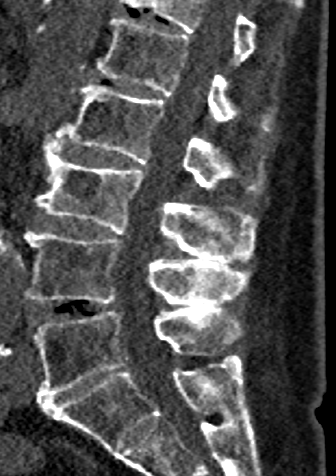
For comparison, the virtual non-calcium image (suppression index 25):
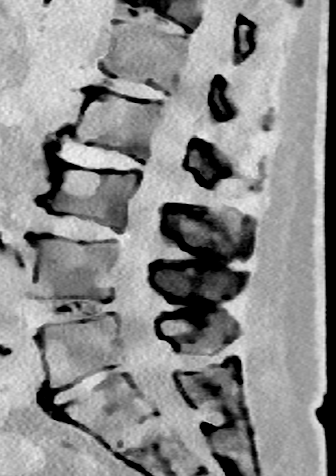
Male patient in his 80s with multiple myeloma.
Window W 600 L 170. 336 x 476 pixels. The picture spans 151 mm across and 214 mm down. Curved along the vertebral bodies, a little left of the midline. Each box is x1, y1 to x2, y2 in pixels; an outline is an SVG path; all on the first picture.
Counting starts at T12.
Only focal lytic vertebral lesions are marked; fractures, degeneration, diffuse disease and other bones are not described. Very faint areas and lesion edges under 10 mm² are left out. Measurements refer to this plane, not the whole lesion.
Top picture: sagittal reconstruction of a spine CT, conventional image; unenhanced low-dose dual-energy scan.
Vertebrae in view: T12 to L5.
Vertebrae:
T12: x1=123 y1=0 x2=254 y2=61; L1: x1=98 y1=20 x2=268 y2=123; L2: x1=55 y1=86 x2=231 y2=187; L3: x1=37 y1=140 x2=255 y2=262; L4: x1=24 y1=232 x2=248 y2=308; L5: x1=35 y1=308 x2=240 y2=393
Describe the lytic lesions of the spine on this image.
| Label | Size on this cut | Position |
|---|---|---|
| lytic lesion | 5 x 4 mm | seen as 2 separate areas, of which the first was measured, x1=128 y1=37 x2=137 y2=48 and x1=119 y1=52 x2=127 y2=63 |
| lytic lesion | 26 x 16 mm | x1=78 y1=100 x2=127 y2=139 |
| lytic lesion | 18 x 12 mm | x1=63 y1=171 x2=99 y2=197 |
| lytic lesion | 5 x 4 mm | x1=41 y1=285 x2=51 y2=294 |
| lytic lesion | 14 x 9 mm | x1=45 y1=340 x2=66 y2=369 |